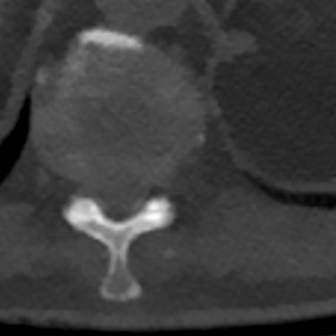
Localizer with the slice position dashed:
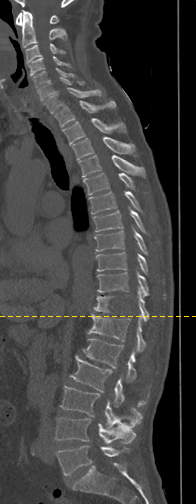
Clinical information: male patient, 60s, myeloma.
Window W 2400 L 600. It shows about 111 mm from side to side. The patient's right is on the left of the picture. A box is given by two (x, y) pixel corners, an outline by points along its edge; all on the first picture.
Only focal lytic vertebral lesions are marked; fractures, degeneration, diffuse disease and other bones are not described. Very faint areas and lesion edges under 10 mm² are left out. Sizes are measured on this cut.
Top picture: axial CT slice, enlarged on the vertebra, virtual monoenergetic reconstruction at 40 keV; low-dose, no contrast.
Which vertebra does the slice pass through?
The slice cuts parts of T11 and T12.
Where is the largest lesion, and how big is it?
No focal lytic lesion is marked on this image.